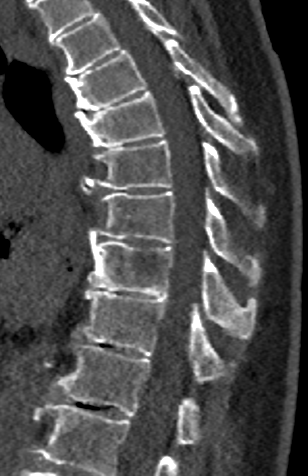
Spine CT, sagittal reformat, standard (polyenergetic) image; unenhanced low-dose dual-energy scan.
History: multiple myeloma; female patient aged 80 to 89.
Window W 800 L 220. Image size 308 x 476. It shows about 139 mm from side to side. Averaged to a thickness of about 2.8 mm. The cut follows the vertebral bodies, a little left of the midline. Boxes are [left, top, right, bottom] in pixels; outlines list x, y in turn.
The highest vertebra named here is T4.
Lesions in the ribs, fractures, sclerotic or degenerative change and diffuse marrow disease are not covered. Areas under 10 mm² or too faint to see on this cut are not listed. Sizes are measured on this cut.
Levels shown: T4 to L1.
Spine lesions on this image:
| Label | Size on this cut | Position |
|---|---|---|
| lytic lesion | 15 mm | [129, 252, 159, 275] |